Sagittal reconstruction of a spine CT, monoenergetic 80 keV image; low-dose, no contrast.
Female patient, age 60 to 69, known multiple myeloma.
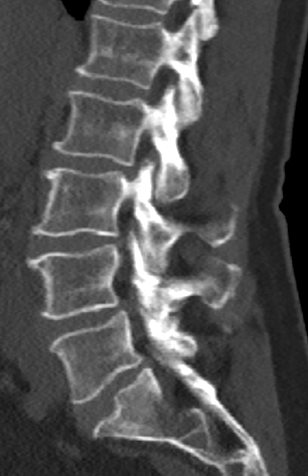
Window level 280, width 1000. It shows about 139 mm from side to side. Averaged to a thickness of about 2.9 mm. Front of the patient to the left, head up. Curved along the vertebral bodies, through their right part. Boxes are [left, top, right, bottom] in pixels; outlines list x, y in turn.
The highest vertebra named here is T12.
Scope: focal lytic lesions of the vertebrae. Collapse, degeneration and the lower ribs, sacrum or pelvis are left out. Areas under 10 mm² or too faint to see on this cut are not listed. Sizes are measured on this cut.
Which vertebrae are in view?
Vertebrae in view: T12 to L5.
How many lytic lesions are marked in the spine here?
Four focal lytic lesions.
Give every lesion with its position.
Focal lytic lesion, 8 by 5 mm, at [97, 25, 107, 43].
Focal lytic lesion, 8 by 4 mm, at [114, 29, 124, 47].
Focal lytic lesion, 6 by 4 mm, at [78, 100, 89, 112].
Focal lytic lesion, 10 by 5 mm, at [89, 180, 100, 202].